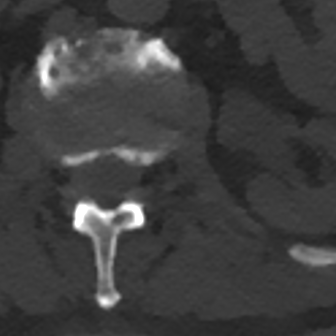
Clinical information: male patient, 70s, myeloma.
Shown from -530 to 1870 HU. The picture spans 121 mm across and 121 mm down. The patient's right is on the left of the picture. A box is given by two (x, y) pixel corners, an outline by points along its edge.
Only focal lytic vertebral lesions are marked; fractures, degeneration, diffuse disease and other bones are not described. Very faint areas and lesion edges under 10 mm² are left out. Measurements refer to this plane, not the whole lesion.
Axial CT slice, enlarged on the vertebra, 40 keV virtual monoenergetic image; low-dose technique without contrast.
The slice lies in the lumbar spine.
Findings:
No lytic lesion was outlined on this cut.